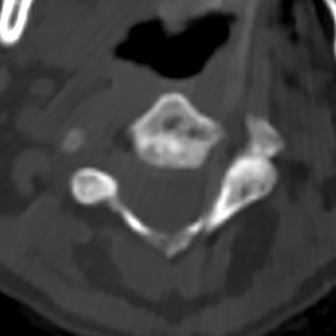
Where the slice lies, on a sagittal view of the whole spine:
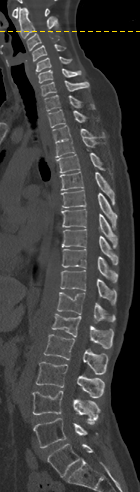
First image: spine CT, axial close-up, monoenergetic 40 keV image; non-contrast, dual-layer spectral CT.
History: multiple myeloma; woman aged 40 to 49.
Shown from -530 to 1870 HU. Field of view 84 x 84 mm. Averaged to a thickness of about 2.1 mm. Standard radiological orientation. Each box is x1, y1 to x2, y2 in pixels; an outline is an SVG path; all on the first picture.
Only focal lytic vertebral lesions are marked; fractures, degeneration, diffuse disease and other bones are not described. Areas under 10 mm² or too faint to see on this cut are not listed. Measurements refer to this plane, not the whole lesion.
Levels in the slice: C2 and C3.
The vertebra's cross-section is at x1=66 y1=94 x2=282 y2=226.
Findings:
No focal lytic lesion is marked on this image.